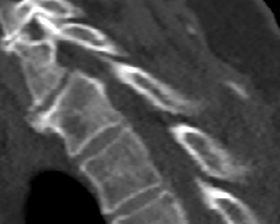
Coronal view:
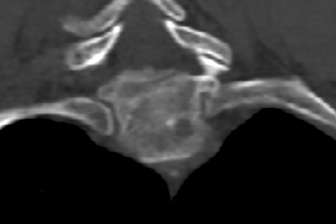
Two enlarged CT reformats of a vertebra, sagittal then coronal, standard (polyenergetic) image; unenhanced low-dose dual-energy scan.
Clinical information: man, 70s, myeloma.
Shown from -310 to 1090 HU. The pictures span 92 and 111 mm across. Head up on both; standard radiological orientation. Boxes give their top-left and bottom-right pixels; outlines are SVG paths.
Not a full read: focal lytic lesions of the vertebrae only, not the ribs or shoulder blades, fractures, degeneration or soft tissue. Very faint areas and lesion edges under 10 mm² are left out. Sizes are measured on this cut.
The pictures show the cervical and thoracic spine.
Centered on T1. Neighbors in view: C6, C7, T2 and T3.
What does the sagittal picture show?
8 x 6 mm focal osteolytic lesion, at x1=64 y1=116 x2=85 y2=137.
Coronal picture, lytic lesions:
Focal osteolytic lesion, 7 x 6 mm, at x1=175 y1=119 x2=192 y2=138.
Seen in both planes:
The lesion at x1=64 y1=116 x2=85 y2=137 (sagittal) is the one at x1=175 y1=119 x2=192 y2=138 (coronal).